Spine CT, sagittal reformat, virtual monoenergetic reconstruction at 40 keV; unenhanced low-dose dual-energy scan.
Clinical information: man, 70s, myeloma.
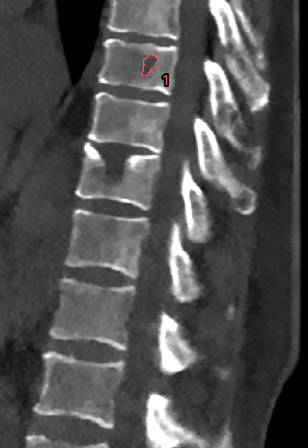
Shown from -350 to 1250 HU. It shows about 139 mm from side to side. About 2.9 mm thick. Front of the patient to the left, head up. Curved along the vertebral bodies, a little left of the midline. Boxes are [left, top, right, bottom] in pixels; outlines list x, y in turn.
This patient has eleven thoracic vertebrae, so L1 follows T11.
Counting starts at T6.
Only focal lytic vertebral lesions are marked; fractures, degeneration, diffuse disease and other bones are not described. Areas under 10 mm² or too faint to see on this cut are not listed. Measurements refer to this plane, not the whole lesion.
The image shows T6 to L3.
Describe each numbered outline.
1. Focal lytic lesion, 10 mm, at [142, 55, 156, 74].